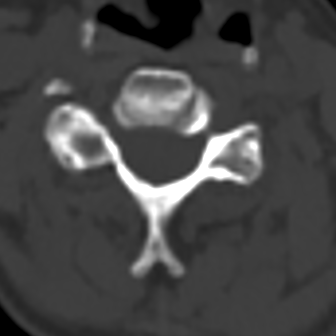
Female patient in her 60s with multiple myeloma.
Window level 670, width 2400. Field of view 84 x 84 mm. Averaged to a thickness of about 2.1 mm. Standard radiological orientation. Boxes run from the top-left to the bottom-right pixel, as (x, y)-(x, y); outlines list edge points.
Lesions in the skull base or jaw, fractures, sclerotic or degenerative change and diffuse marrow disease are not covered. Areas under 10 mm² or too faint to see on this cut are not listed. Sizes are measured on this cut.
Axial CT of the spine, zoomed in, virtual monoenergetic reconstruction at 40 keV; low-dose technique without contrast.
Region: cervical spine.
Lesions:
No focal lytic lesion is marked on this image.